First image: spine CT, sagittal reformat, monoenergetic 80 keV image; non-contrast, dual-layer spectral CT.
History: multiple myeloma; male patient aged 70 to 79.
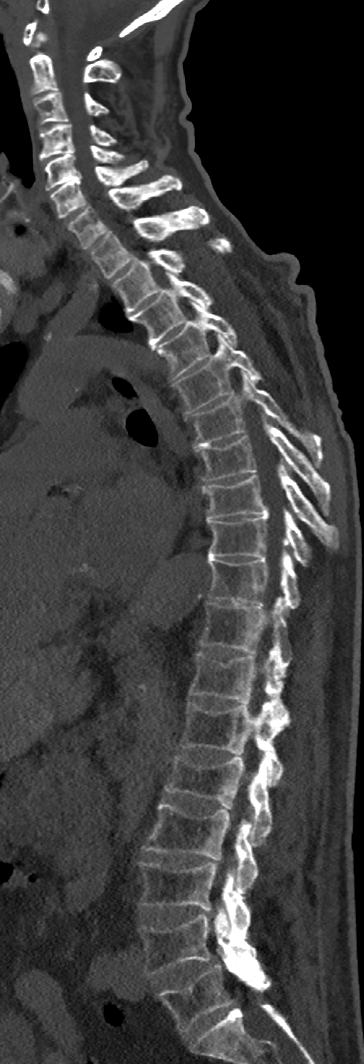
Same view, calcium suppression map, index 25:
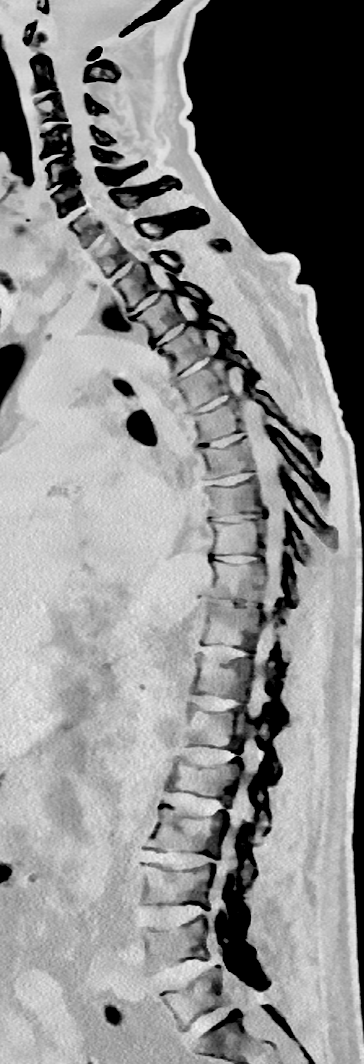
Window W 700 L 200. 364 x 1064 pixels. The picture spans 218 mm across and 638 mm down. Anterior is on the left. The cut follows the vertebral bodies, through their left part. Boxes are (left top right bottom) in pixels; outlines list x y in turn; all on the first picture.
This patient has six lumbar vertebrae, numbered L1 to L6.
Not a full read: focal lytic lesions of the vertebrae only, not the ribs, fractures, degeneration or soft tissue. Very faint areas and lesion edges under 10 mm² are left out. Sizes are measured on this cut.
The image shows C1 to L6.
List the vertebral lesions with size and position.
[{"label": "osteolytic lesion", "size": "9 by 6 mm", "location": "(38 101 51 111)"},
{"label": "osteolytic lesion", "size": "10 by 5 mm", "location": "(52 164 60 179)"},
{"label": "osteolytic lesion", "size": "8 by 6 mm", "location": "(75 219 87 231)"},
{"label": "osteolytic lesion", "size": "7 by 4 mm", "location": "(89 212 97 222)"},
{"label": "osteolytic lesion", "size": "9 by 4 mm", "location": "(99 242 110 253)"},
{"label": "osteolytic lesion", "size": "11 by 8 mm", "location": "(143 309 159 323)"},
{"label": "osteolytic lesion", "size": "17 by 8 mm", "location": "(162 343 189 356)"},
{"label": "osteolytic lesion", "size": "8 by 4 mm", "location": "(223 492 230 504)"},
{"label": "osteolytic lesion", "size": "19 by 12 mm", "location": "(216 564 239 591)"},
{"label": "osteolytic lesion", "size": "17 by 12 mm", "location": "(208 623 235 644)"},
{"label": "osteolytic lesion", "size": "14 by 11 mm", "location": "(206 727 227 746)"},
{"label": "osteolytic lesion", "size": "6 by 4 mm", "location": "(210 770 217 778)"},
{"label": "osteolytic lesion", "size": "12 by 8 mm", "location": "in 2 parts (size of the first), (181 819 197 836) and (202 826 207 832)"},
{"label": "osteolytic lesion", "size": "23 by 14 mm", "location": "(148 869 176 899)"},
{"label": "osteolytic lesion", "size": "10 by 7 mm", "location": "(169 994 183 1008)"}]